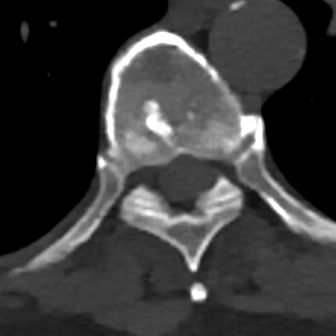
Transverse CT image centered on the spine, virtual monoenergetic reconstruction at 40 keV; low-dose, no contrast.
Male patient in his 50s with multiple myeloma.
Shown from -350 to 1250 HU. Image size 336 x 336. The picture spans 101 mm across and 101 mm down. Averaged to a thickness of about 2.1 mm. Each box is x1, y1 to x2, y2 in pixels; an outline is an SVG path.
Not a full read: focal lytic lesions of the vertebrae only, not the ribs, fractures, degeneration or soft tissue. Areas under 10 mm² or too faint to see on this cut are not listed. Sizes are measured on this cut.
The slice lies in the thoracic spine.
Vertebra: x1=106 y1=33 x2=249 y2=270.
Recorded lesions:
12 x 10 mm lytic lesion, at x1=141 y1=45 x2=174 y2=81.
In all, one lytic lesion on this image.